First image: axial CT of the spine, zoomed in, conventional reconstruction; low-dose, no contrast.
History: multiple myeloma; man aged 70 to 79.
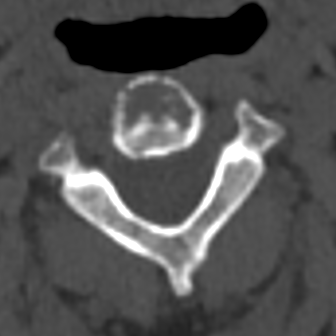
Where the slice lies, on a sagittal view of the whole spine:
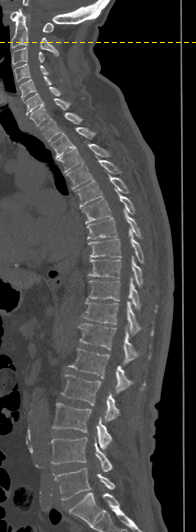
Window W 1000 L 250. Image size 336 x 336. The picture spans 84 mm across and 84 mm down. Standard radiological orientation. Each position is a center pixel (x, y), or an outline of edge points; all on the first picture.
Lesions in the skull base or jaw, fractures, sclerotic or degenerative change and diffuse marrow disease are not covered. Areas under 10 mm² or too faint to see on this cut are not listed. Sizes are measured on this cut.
The slice passes through C2.
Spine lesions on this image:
| Finding | Size | Location |
|---|---|---|
| focal lytic lesion | 1.4 x 0.9 cm | center (148, 103) |